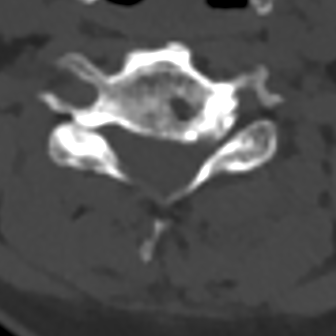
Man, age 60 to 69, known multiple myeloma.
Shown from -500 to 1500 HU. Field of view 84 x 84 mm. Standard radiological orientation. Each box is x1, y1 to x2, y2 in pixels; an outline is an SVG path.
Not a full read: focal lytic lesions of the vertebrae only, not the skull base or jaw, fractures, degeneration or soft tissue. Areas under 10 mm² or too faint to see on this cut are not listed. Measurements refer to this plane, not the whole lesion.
Axial CT slice, enlarged on the vertebra, monoenergetic 40 keV image; unenhanced low-dose dual-energy scan.
Region: cervical spine.
The vertebra's cross-section is at x1=42 y1=45 x2=281 y2=256.
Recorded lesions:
7 x 5 mm lytic lesion, at x1=170 y1=98 x2=198 y2=120.